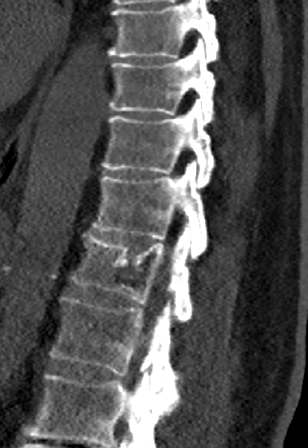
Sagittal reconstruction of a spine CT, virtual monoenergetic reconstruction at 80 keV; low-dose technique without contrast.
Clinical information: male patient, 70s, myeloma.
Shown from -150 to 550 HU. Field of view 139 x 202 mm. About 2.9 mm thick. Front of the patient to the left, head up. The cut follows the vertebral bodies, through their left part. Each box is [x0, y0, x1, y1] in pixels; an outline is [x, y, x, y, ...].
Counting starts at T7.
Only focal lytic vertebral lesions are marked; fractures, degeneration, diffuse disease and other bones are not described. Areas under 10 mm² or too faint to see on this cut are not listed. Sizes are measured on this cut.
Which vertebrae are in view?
Vertebrae in view: T7 to L2.
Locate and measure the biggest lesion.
Focal osteolytic lesion, 22 x 14 mm, outline [151, 253, 154, 254, 154, 257, 149, 262, 149, 266, 146, 270, 147, 274, 145, 276, 144, 287, 132, 287, 128, 284, 114, 281, 116, 269, 126, 267, 129, 264, 129, 260, 132, 260, 132, 266, 136, 271, 142, 271, 142, 264, 146, 256].
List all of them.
- Focal osteolytic lesion, 22 x 14 mm, outline [151, 253, 154, 254, 154, 257, 149, 262, 149, 266, 146, 270, 147, 274, 145, 276, 144, 287, 132, 287, 128, 284, 114, 281, 116, 269, 126, 267, 129, 264, 129, 260, 132, 260, 132, 266, 136, 271, 142, 271, 142, 264, 146, 256].
- Focal osteolytic lesion, 5 x 4 mm, at [79, 394, 88, 403].